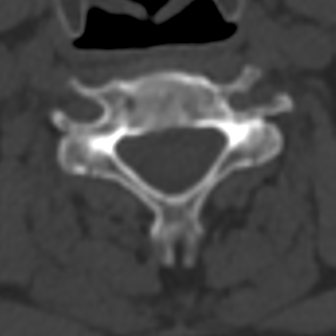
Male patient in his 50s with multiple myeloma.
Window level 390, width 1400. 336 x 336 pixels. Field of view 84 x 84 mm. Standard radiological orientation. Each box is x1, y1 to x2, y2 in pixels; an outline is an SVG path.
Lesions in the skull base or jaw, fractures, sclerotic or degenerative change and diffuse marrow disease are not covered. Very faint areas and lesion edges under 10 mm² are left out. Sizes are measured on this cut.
Spine CT, axial close-up, conventional reconstruction; unenhanced low-dose dual-energy scan.
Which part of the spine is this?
The slice lies in the cervical spine.
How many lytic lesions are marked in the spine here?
No focal lytic lesion is marked on this image.